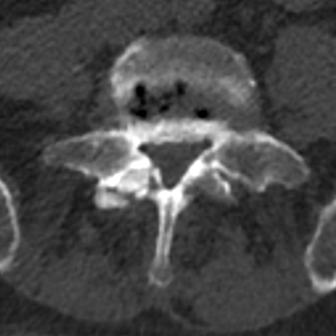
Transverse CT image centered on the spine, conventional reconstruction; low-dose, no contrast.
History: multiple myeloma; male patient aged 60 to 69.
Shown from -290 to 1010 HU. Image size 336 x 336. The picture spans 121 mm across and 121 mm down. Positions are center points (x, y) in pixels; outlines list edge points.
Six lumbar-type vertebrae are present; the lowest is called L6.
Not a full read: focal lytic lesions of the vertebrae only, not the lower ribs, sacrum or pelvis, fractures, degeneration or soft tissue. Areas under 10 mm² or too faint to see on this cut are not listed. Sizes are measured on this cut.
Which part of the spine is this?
Lumbar spine.
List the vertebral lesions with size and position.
No focal lytic lesion is marked on this image.